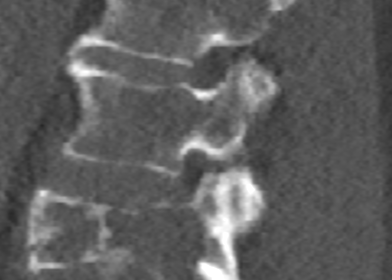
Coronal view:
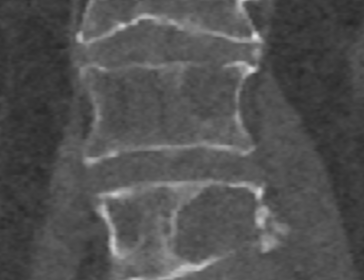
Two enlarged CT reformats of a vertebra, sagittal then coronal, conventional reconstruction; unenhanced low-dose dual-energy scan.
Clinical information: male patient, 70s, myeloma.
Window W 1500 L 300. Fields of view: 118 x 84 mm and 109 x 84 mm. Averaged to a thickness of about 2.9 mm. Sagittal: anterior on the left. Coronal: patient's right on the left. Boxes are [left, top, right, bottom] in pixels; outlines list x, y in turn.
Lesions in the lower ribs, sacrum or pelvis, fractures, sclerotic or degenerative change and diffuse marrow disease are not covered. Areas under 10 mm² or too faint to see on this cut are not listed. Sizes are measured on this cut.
Thoracic and lumbar spine.
The pictures are centered on L1. Also in view: T12 and L2.
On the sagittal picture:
Osteolytic lesion, 9 by 5 mm, at [158, 6, 185, 21].
Osteolytic lesion, 23 by 19 mm, outline [168, 89, 176, 96, 170, 101, 171, 108, 181, 114, 191, 108, 202, 114, 192, 123, 179, 120, 170, 135, 162, 135, 158, 131, 149, 152, 146, 147, 148, 140, 141, 127, 138, 96, 129, 91, 156, 94]; attenuation near 20 HU.
Osteolytic lesion, 23 by 18 mm, seen as 2 separate areas, of which the first was measured, outline [116, 207, 132, 216, 139, 215, 145, 209, 168, 207, 179, 213, 179, 221, 163, 240, 159, 263, 138, 267, 130, 246, 116, 246, 110, 242, 112, 230, 106, 225, 106, 215] and [47, 205, 95, 261]; attenuation near 30 HU.
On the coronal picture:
- Osteolytic lesion, 16 by 9 mm, at [102, 84, 132, 138]; attenuation near 0 HU.
- Osteolytic lesion, 17 by 15 mm, at [184, 67, 235, 118]; attenuation near 20 HU.
- Osteolytic lesion, 13 by 8 mm, at [113, 201, 140, 244]; attenuation near 20 HU.
- Osteolytic lesion, 29 by 20 mm, outline [208, 187, 243, 189, 252, 194, 256, 204, 251, 226, 258, 234, 250, 242, 221, 242, 207, 255, 191, 260, 177, 252, 180, 228, 189, 220, 184, 208]; attenuation near 40 HU.
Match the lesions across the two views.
The lesion at [129, 89, 202, 152] (sagittal) is the one at [184, 67, 235, 118] (coronal): 22 mm front to back, 15 mm side to side, 19 mm tall.